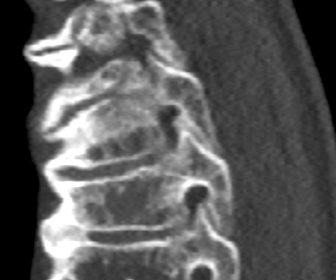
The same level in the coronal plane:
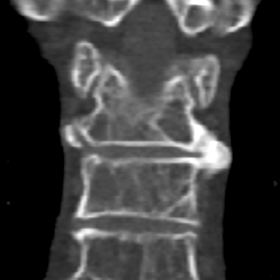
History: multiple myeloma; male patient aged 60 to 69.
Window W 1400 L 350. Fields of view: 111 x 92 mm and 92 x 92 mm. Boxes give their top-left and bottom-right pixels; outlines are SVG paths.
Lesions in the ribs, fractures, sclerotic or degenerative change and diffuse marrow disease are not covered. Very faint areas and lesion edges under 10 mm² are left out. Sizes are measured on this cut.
Spine CT, one level in sagittal and coronal reformats, conventional image; non-contrast, dual-layer spectral CT.
The pictures show the thoracic spine.
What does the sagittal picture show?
[{"label": "focal osteolytic lesion", "size": "8 by 4 mm", "location": "x1=131 y1=131 x2=144 y2=152"},
{"label": "focal osteolytic lesion", "size": "19 by 12 mm", "location": "x1=107 y1=180 x2=159 y2=223"},
{"label": "focal osteolytic lesion", "size": "partly shown", "location": "x1=75 y1=251 x2=168 y2=279"}]
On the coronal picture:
[{"label": "focal osteolytic lesion", "size": "8 by 5 mm", "location": "x1=90 y1=116 x2=106 y2=139"},
{"label": "focal osteolytic lesion", "size": "5 by 4 mm", "location": "x1=170 y1=100 x2=181 y2=114"},
{"label": "focal osteolytic lesion", "size": "13 by 9 mm", "location": "in 2 parts (size of the first), x1=90 y1=164 x2=121 y2=203 and x1=170 y1=165 x2=188 y2=179"},
{"label": "focal osteolytic lesion", "size": "partly shown", "location": "in 2 parts, x1=87 y1=238 x2=142 y2=279 and x1=155 y1=240 x2=186 y2=279"}]
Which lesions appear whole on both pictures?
The lesion at x1=131 y1=131 x2=144 y2=152 (sagittal) is the one at x1=90 y1=116 x2=106 y2=139 (coronal): 4 mm front to back, 5 mm side to side, 8 mm tall.